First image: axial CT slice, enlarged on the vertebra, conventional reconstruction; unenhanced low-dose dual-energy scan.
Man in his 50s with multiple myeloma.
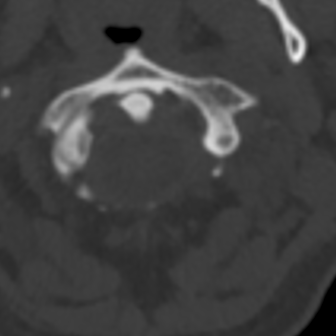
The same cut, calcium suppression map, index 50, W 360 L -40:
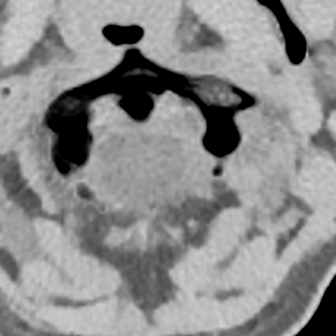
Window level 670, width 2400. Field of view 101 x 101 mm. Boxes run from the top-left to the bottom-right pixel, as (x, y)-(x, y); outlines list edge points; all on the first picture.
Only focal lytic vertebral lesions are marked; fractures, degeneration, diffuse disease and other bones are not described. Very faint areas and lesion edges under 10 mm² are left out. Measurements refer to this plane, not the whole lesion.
Levels in the slice: C1 and C2.
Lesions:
No lytic lesion was outlined on this cut.